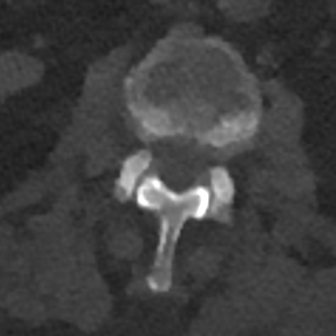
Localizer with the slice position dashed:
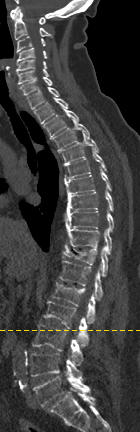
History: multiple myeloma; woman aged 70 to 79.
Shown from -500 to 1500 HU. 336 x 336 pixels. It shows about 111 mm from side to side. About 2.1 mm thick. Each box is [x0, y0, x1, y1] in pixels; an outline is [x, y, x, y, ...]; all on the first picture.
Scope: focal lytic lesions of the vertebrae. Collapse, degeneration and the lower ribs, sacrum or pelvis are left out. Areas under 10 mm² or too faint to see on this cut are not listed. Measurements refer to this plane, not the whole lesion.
First image: transverse CT image centered on the spine, 40 keV virtual monoenergetic image; low-dose, no contrast.
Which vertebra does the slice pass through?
Levels in the slice: L2 and L3.
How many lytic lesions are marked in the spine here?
No lytic lesion was outlined on this cut.